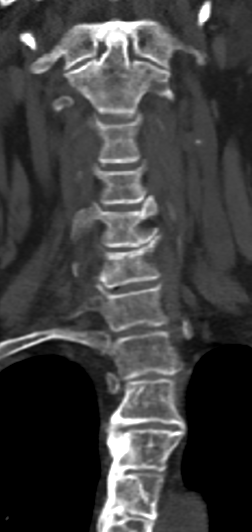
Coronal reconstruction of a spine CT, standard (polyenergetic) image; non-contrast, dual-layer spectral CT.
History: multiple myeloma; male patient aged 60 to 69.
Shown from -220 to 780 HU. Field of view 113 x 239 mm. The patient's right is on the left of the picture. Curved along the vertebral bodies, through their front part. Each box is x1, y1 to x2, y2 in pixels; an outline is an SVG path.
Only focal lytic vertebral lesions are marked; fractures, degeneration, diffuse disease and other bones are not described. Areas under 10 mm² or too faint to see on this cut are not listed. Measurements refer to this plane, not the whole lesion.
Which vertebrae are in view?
Vertebrae in view: C1 to T5.
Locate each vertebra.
C1: x1=31 y1=20 x2=201 y2=72; C2: x1=53 y1=31 x2=172 y2=115; C3: x1=91 y1=117 x2=142 y2=163; C4: x1=94 y1=169 x2=145 y2=203; C5: x1=72 y1=197 x2=156 y2=246; C6: x1=72 y1=236 x2=179 y2=287; C7: x1=73 y1=287 x2=167 y2=331; T1: x1=109 y1=332 x2=181 y2=379; T2: x1=109 y1=379 x2=182 y2=427; T3: x1=109 y1=429 x2=182 y2=473; T4: x1=101 y1=472 x2=162 y2=518; T5: x1=97 y1=515 x2=152 y2=531
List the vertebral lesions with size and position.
- Lytic lesion, 0.6 x 0.2 cm, at x1=113 y1=230 x2=125 y2=234.
- Lytic lesion, partly visible, at x1=127 y1=521 x2=141 y2=531.